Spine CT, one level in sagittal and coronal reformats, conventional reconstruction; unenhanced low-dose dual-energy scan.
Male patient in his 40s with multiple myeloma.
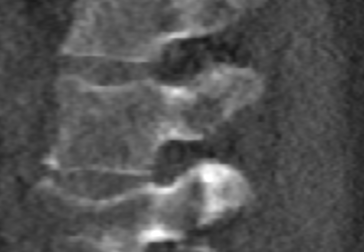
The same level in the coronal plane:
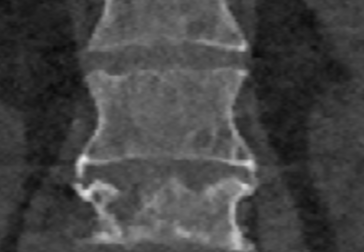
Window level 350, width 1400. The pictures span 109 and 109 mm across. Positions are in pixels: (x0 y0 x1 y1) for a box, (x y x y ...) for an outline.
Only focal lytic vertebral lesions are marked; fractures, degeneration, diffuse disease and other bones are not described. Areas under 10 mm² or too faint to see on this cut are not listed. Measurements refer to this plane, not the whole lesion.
Thoracic and lumbar spine.
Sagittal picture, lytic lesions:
Focal osteolytic lesion, 6 x 5 mm, at (158 14 174 29). 12 x 9 mm focal osteolytic lesion, outline (104 132 121 136 129 153 125 162 119 157 109 157 105 161 100 159 102 153 93 141 97 134). 27 x 12 mm focal osteolytic lesion, outline (49 194 65 205 76 206 84 212 100 212 120 204 130 204 134 210 134 219 130 228 115 224 103 229 88 223 74 235 54 234 53 209 47 202). Focal osteolytic lesion, 7 x 5 mm, at (184 212 200 234).
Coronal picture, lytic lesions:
7 x 4 mm focal osteolytic lesion, at (196 20 216 34). Focal osteolytic lesion, 10 x 8 mm, outline (125 118 129 118 139 128 140 135 128 139 123 150 119 151 109 140 111 134 108 128 113 122). 7 x 5 mm focal osteolytic lesion, in 2 parts (size of the first), (194 130 211 151) and (213 128 229 153). 12 x 9 mm focal osteolytic lesion, outline (132 188 140 190 140 207 127 224 115 218 108 204 116 200 123 190).
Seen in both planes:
Sagittal (93 132 129 162) matches coronal (108 118 140 151); AP 11 mm, transverse 10 mm, craniocaudal 10 mm.
The lesion at (47 194 134 235) (sagittal) is the one at (108 188 140 224) (coronal): 26 mm front to back, 10 mm side to side, 12 mm tall.